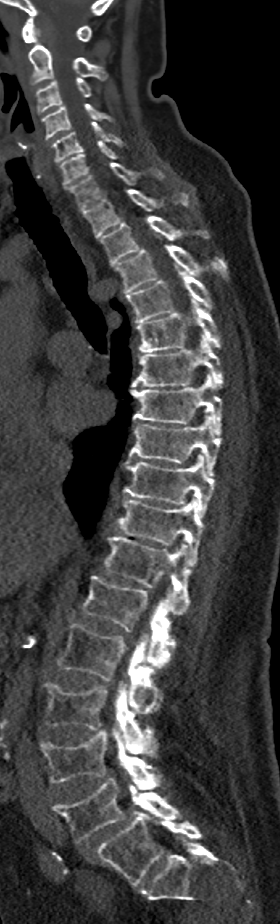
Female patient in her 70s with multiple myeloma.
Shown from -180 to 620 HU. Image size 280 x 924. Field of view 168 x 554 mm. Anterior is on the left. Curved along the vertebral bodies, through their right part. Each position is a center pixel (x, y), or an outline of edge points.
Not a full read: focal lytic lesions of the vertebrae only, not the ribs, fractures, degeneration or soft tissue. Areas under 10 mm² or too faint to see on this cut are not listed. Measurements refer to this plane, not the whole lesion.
Spine CT, sagittal reformat, conventional reconstruction; low-dose technique without contrast.
Levels shown: C1 to L5.
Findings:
4 by 3 mm focal lytic lesion, at center (43, 94).
5 by 4 mm focal lytic lesion, at center (61, 146).
14 by 9 mm focal lytic lesion, at center (154, 335).
12 by 6 mm focal lytic lesion, at center (153, 368).
7 by 5 mm focal lytic lesion, at center (180, 362).
9 by 7 mm focal lytic lesion, at center (158, 401).
25 by 8 mm focal lytic lesion, at center (156, 479).
9 by 6 mm focal lytic lesion, at center (137, 513).
11 by 7 mm focal lytic lesion, at center (141, 567).
4 by 3 mm focal lytic lesion, at center (180, 563).
12 by 6 mm focal lytic lesion, at center (78, 650).